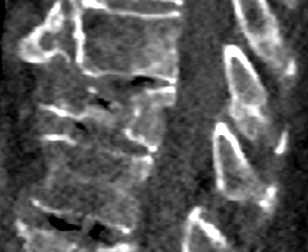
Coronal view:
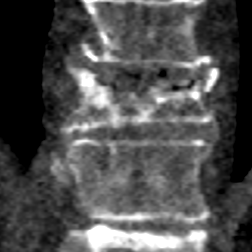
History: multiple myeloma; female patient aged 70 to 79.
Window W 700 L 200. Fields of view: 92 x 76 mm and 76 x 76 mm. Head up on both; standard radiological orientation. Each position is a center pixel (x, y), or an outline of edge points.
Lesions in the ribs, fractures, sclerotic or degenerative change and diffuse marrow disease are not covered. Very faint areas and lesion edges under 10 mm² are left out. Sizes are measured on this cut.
Spine CT, one level in sagittal and coronal reformats, conventional image; unenhanced low-dose dual-energy scan.
Region: thoracic and lumbar spine.
The pictures are centered on T11. Neighbors in view: T9, T10, T12 and L1.
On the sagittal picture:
Osteolytic lesion, 14 by 7 mm, outline (67, 86) (87, 87) (92, 98) (105, 101) (86, 104) (80, 110) (71, 109) (68, 99) (60, 95) (62, 87); mean about 40 HU. Osteolytic lesion, 14 by 5 mm, outline (114, 86) (139, 86) (143, 87) (143, 91) (130, 92) (129, 101) (120, 103) (109, 95) (113, 92) (111, 90) (97, 88).
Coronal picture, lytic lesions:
Osteolytic lesion, 10 by 6 mm, outline (90, 24) (96, 27) (101, 51) (98, 55) (88, 44) (79, 41) (85, 36). Osteolytic lesion, 10 by 5 mm, outline (146, 8) (153, 15) (167, 10) (173, 18) (167, 25) (162, 24) (157, 17) (147, 24) (141, 17). Osteolytic lesion, 18 by 6 mm, outline (99, 74) (126, 74) (136, 80) (154, 80) (156, 83) (137, 95) (132, 91) (118, 91) (109, 79) (99, 79); mean about 30 HU.
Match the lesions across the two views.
The lesion at center (120, 94) (sagittal) is the one at center (127, 84) (coronal): 14 mm front to back, 18 mm side to side, 6 mm tall.